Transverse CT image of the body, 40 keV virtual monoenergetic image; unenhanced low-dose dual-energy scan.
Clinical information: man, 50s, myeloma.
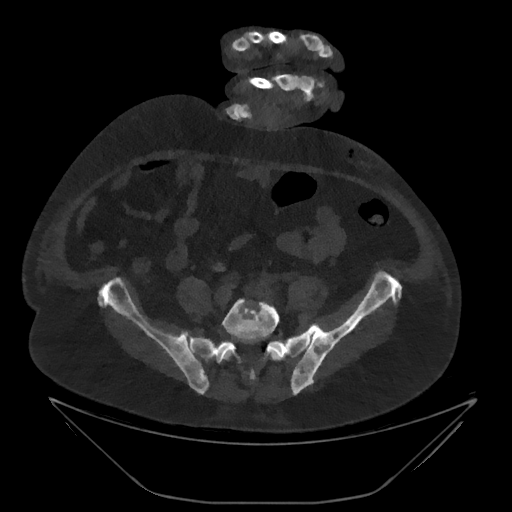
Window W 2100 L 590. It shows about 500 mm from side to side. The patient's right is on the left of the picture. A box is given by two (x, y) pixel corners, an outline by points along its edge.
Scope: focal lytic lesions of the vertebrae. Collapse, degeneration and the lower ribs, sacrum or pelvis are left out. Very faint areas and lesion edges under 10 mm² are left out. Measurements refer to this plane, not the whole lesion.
Lumbar spine.
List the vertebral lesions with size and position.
[{"label": "focal lytic lesion", "size": "2.2 x 1.8 cm", "location": "(239, 300)-(260, 319)"}]